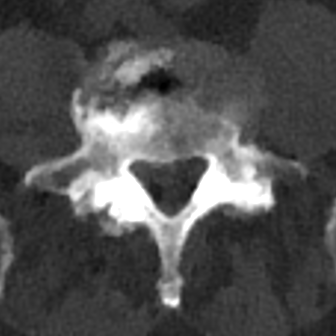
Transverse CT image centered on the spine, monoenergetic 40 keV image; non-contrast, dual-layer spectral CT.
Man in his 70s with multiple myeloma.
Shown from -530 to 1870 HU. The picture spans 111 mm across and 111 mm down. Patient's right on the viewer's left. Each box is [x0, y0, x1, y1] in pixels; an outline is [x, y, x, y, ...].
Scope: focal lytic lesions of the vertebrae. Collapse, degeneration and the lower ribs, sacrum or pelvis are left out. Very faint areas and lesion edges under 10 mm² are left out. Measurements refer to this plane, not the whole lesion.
The slice lies in the lumbar spine.
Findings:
No lytic lesion is recorded on this cut.